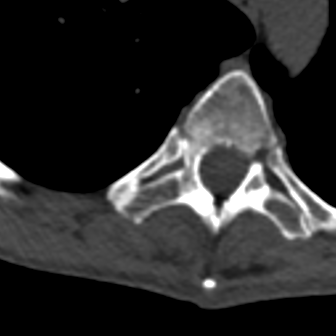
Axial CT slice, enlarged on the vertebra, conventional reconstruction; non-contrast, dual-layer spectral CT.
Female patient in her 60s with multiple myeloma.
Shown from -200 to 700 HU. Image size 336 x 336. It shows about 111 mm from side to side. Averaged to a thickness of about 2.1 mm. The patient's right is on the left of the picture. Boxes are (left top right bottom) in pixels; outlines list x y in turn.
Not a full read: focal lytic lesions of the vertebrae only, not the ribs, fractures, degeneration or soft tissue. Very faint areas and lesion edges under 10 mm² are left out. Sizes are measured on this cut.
Thoracic spine.
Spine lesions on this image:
No lytic lesion is recorded on this cut.